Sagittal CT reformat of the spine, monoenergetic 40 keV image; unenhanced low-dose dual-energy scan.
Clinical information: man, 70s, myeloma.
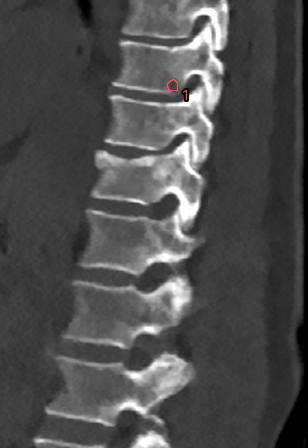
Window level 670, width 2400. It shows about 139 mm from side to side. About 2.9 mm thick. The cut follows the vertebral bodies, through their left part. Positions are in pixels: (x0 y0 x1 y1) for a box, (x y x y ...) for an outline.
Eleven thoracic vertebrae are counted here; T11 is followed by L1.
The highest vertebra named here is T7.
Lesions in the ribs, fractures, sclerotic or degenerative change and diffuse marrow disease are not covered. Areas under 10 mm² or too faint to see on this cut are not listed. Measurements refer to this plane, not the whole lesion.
The image shows T7 to L3.
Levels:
T7: (123 0 228 49)
T8: (113 23 224 110)
T9: (105 88 213 165)
T10: (92 140 202 227)
T11: (79 209 196 279)
L1: (66 280 200 347)
L2: (47 352 193 425)
L3: (34 432 169 447)
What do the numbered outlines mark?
1. Focal lytic lesion, 0.4 x 0.4 cm, at (168 80 176 89).